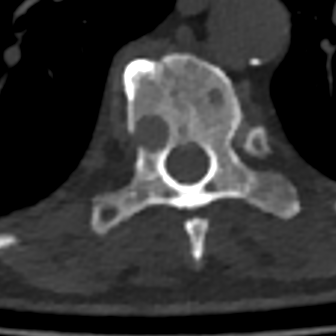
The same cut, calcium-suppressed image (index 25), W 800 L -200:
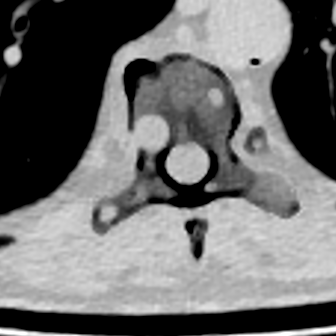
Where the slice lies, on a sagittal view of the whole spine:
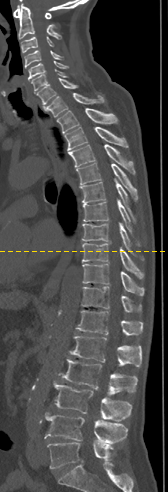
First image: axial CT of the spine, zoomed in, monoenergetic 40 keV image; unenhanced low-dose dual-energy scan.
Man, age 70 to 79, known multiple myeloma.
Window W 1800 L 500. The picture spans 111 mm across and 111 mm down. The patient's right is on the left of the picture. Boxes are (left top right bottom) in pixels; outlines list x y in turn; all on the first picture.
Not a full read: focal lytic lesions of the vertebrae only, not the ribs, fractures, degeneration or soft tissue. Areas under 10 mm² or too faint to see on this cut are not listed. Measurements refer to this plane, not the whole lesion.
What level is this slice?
The slice cuts parts of T8 and T9.
Vertebra: (92 53 299 232).
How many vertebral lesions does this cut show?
Two focal lytic lesions.
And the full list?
- 13 x 11 mm focal lytic lesion, outline (144 115 158 115 168 125 165 146 151 151 142 145 134 145 134 131 137 122).
- 5 x 4 mm focal lytic lesion, at (208 88 222 102).